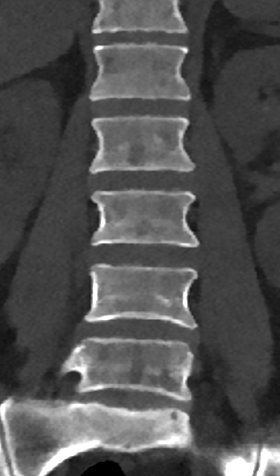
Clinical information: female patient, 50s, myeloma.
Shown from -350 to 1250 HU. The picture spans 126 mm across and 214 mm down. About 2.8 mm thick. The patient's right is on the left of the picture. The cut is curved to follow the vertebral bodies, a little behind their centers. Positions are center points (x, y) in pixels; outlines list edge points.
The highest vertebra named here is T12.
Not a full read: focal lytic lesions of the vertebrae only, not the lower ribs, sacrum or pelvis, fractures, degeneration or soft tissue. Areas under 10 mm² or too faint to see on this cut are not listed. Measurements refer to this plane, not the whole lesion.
Spine CT, coronal reformat, 40 keV virtual monoenergetic image; low-dose technique without contrast.
The image shows T12 to L5.
Findings:
Focal lytic lesion, 10 x 6 mm, at center (136, 154). Focal lytic lesion, 11 x 6 mm, at center (136, 372). 14 x 9 mm focal lytic lesion, outline (164, 368) (170, 371) (168, 376) (177, 384) (176, 391) (169, 391) (159, 383) (151, 384) (149, 376) (159, 376).
In all, three focal lytic lesions on this image. The largest measures 14 x 9 mm.